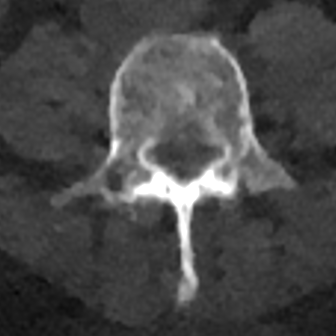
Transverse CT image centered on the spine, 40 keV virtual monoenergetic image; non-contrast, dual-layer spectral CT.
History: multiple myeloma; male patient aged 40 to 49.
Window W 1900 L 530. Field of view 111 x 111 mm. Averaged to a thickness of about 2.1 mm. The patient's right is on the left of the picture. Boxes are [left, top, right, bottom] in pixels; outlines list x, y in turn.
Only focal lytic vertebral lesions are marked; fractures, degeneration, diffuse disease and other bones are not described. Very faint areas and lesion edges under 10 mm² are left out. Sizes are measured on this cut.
The slice lies in the lumbar spine.
Level: L4.
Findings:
Focal lytic lesion, 0.7 x 0.4 cm, at [107, 171, 121, 190]. Focal lytic lesion, 3.0 x 0.9 cm, outline [211, 56, 220, 63, 229, 64, 233, 68, 233, 79, 239, 91, 239, 100, 236, 104, 239, 127, 236, 131, 235, 145, 232, 145, 231, 139, 226, 136, 224, 128, 217, 124, 217, 112, 225, 109, 225, 96, 231, 91, 231, 80, 223, 80, 211, 71].
In all, two focal lytic lesions on this image. Largest: 3.0 x 0.9 cm.